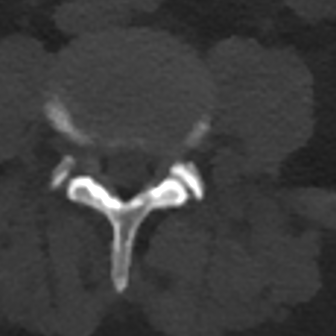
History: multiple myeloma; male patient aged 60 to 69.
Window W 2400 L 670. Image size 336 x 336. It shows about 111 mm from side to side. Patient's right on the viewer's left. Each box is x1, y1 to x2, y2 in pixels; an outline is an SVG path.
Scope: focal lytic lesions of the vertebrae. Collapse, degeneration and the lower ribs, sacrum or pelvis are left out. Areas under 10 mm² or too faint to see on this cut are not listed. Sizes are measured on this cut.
Spine CT, axial close-up, monoenergetic 40 keV image; unenhanced low-dose dual-energy scan.
Lumbar spine.
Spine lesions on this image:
No focal lytic lesion is marked on this image.